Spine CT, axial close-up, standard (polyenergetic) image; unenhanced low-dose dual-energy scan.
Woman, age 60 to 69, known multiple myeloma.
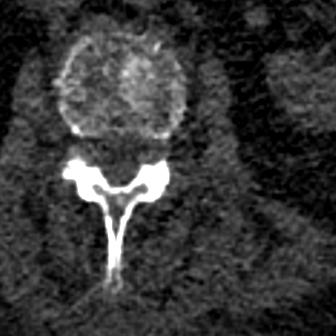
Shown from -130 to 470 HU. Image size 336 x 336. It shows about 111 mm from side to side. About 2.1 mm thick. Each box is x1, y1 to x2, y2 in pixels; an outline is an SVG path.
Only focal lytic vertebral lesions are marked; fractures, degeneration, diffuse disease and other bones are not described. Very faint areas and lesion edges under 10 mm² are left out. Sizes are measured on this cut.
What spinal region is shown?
Region: lumbar spine.
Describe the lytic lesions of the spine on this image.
11 by 6 mm osteolytic lesion, at x1=152 y1=90 x2=171 y2=123; attenuation near 40 HU.